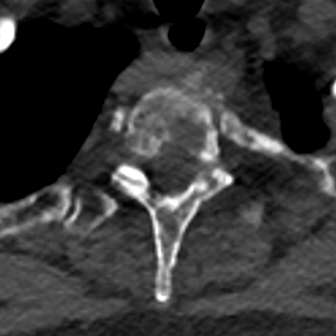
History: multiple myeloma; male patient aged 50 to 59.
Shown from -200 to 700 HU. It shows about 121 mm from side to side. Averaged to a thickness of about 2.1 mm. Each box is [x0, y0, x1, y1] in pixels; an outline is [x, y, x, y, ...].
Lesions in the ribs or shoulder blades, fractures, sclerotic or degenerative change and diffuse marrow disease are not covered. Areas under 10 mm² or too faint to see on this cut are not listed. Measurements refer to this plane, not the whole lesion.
Axial CT of the spine, zoomed in, standard (polyenergetic) image; low-dose, no contrast.
Thoracic spine.
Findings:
Focal lytic lesion, 42 mm, seen as 3 separate areas, of which the first was measured, outline [146, 52, 178, 55, 198, 63, 209, 60, 217, 73, 217, 82, 211, 88, 205, 87, 202, 92, 188, 95, 186, 90, 201, 81, 200, 70, 189, 73, 174, 84, 159, 81, 136, 101, 127, 131, 121, 132, 123, 108, 118, 105, 112, 86], [161, 117, 203, 154] and [202, 96, 214, 105].
In all, one focal lytic lesion on this image.